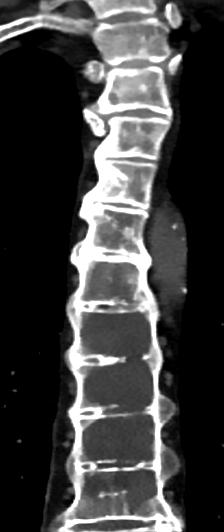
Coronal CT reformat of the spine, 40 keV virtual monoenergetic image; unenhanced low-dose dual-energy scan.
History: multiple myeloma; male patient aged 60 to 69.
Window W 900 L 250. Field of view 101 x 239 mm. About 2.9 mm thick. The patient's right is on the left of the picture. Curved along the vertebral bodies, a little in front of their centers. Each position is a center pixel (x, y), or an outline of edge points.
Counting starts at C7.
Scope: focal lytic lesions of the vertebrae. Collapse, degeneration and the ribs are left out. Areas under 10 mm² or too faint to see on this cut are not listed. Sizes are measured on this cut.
Vertebrae in view: C7 to T11.
Recorded lesions:
| Finding | Size | Location |
|---|---|---|
| focal osteolytic lesion | 10 by 5 mm | center (137, 190) |
| focal osteolytic lesion | 16 by 7 mm | outline (105, 210) (114, 213) (126, 213) (139, 216) (140, 219) (138, 220) (135, 218) (131, 226) (125, 225) (122, 228) (119, 228) (117, 222) (113, 220) (113, 217) |
| focal osteolytic lesion | 49 by 33 mm | outline (136, 311) (144, 314) (151, 327) (151, 344) (142, 359) (153, 377) (153, 397) (149, 404) (130, 410) (118, 404) (93, 404) (82, 392) (91, 369) (122, 363) (125, 356) (94, 353) (82, 343) (80, 330) (90, 313) |
| focal osteolytic lesion | 35 by 22 mm | outline (134, 414) (150, 415) (153, 419) (151, 459) (118, 462) (115, 458) (87, 457) (82, 445) (85, 428) (97, 419) |
| focal osteolytic lesion | 22 by 20 mm | seen as 2 separate areas, of which the first was measured, outline (140, 469) (155, 472) (157, 492) (152, 497) (143, 500) (137, 511) (131, 513) (128, 510) (128, 490) (126, 487) (115, 490) (114, 472) and center (95, 486) |